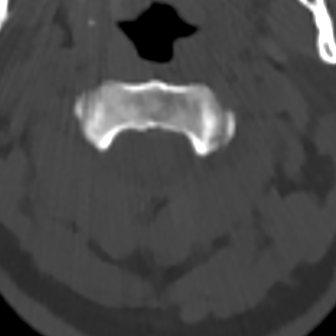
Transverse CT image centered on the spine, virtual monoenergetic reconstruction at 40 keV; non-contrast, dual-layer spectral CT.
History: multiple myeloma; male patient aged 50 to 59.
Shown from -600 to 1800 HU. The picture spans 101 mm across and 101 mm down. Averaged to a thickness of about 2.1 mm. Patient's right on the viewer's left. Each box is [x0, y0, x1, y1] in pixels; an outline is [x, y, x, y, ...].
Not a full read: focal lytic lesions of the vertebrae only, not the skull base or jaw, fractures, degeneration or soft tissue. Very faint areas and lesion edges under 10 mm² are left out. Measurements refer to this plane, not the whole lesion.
This is C2.
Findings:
No lytic lesion is recorded on this cut.